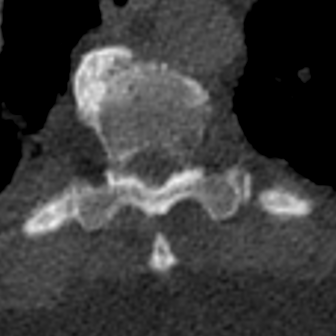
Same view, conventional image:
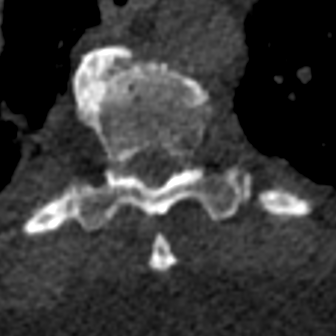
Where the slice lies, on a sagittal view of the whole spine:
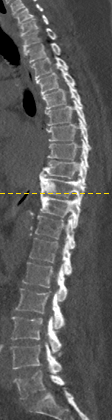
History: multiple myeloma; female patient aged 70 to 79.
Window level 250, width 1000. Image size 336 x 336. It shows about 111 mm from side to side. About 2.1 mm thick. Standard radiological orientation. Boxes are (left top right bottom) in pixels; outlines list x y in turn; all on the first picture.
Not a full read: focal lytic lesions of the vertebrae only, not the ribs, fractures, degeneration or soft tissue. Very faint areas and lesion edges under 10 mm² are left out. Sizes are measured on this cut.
Top picture: axial CT of the spine, zoomed in, monoenergetic 120 keV image; unenhanced low-dose dual-energy scan.
The slice cuts parts of T8 and T9.
Vertebra: (72 46 240 230).
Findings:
[{"label": "focal osteolytic lesion", "size": "8 x 3 mm", "location": "(102 114 110 136)"},
{"label": "focal osteolytic lesion", "size": "5 x 3 mm", "location": "(180 138 193 148)"}]